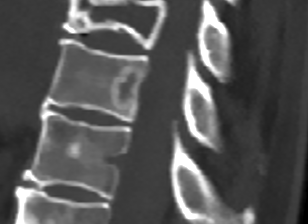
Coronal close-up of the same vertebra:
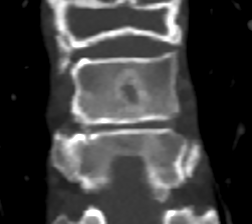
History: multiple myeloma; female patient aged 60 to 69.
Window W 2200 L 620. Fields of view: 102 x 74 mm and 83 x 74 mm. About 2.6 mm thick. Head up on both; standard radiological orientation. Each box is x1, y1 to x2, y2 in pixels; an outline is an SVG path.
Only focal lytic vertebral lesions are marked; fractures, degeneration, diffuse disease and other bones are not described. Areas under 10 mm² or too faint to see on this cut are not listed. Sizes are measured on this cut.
Sagittal and coronal CT close-ups of one vertebra, virtual monoenergetic reconstruction at 40 keV; low-dose technique without contrast.
Thoracic spine.
The pictures are centered on T10. Also in view: T9, T11 and T12.
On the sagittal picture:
Partly visible osteolytic lesion, outline M82 0H86L93 6H120L130 3L138 6H151L155 9V17L150 31L144 36L135 27L115 18L96 21L90 15V11L82 6Z. 10 x 5 mm osteolytic lesion, at x1=119 y1=74 x2=135 y2=101.
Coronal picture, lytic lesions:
33 x 10 mm osteolytic lesion, at x1=67 y1=7 x2=164 y2=37. Osteolytic lesion, 7 x 5 mm, at x1=121 y1=83 x2=138 y2=103.
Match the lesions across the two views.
Sagittal x1=119 y1=74 x2=135 y2=101 matches coronal x1=121 y1=83 x2=138 y2=103; AP 5 mm, transverse 6 mm, craniocaudal 9 mm.